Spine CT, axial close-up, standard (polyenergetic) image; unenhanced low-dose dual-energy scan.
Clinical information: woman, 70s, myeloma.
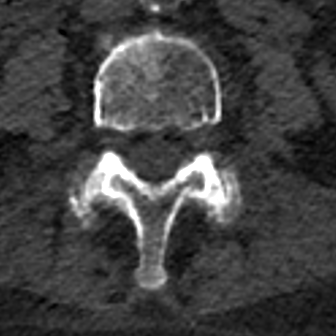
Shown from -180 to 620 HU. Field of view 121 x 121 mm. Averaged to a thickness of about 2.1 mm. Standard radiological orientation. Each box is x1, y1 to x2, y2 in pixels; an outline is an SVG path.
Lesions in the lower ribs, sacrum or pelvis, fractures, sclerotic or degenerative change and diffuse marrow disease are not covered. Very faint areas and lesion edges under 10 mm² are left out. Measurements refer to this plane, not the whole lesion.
The slice lies in the lumbar spine.
The slice cuts parts of L4 and L5.
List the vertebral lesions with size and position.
Focal lytic lesion, 1.4 x 1.0 cm, at x1=164 y1=51 x2=201 y2=80.
Summary: one focal lytic lesion.